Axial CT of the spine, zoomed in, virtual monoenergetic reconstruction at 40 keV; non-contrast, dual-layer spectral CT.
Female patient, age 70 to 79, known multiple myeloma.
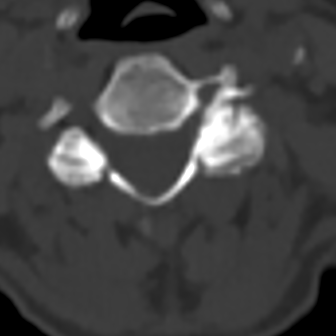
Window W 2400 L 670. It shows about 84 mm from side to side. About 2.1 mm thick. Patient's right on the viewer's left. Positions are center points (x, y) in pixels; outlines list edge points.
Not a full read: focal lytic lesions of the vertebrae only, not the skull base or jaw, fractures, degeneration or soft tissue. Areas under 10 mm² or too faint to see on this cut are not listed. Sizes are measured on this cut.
The slice lies in the cervical spine.
The slice cuts parts of C4 and C5.
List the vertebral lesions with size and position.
No lytic lesion is recorded on this cut.